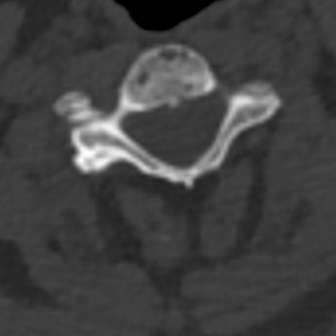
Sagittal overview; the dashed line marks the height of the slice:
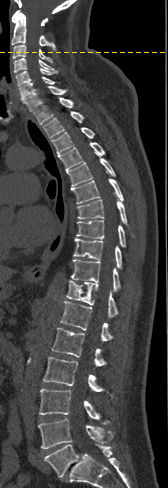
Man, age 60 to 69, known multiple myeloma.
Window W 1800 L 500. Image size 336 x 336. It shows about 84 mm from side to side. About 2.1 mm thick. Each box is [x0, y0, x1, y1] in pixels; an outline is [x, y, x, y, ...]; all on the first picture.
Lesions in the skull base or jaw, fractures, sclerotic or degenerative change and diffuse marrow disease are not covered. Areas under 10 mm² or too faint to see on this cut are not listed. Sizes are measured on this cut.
First image: axial CT of the spine, zoomed in, conventional reconstruction; unenhanced low-dose dual-energy scan.
Level: C3.
The vertebra's cross-section is at [56, 45, 280, 184].
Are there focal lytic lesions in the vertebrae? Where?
No focal lytic lesion is marked on this image.